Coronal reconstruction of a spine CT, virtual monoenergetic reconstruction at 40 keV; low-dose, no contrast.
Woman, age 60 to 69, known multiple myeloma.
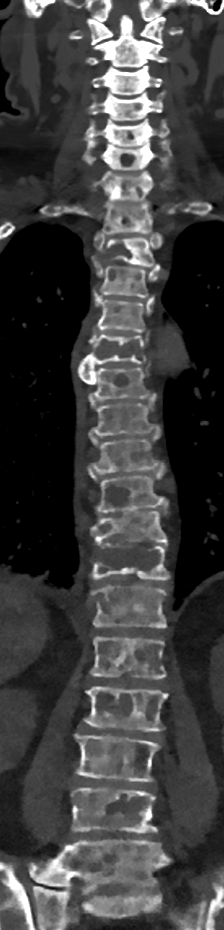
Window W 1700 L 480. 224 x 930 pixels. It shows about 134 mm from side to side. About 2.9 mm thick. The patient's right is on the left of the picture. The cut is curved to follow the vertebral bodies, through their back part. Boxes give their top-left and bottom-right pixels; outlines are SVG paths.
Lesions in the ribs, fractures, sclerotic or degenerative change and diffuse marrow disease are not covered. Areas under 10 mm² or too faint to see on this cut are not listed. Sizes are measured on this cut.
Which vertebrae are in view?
Levels shown: C1 to L5.
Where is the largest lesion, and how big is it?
38 x 15 mm osteolytic lesion, outline M105 548L156 550L159 554V562L149 570L125 566L119 569H111L110 567L107 571L100 573L98 569L106 565L98 560V555L100 550Z.
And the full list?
- 5 x 4 mm osteolytic lesion, at x1=127 y1=132 x2=133 y2=139.
- 9 x 8 mm osteolytic lesion, at x1=121 y1=153 x2=134 y2=166.
- 5 x 3 mm osteolytic lesion, at x1=137 y1=188 x2=141 y2=195.
- 5 x 3 mm osteolytic lesion, in 2 parts (size of the first), x1=111 y1=210 x2=115 y2=217 and x1=122 y1=217 x2=126 y2=223.
- 17 x 9 mm osteolytic lesion, at x1=103 y1=244 x2=131 y2=259.
- 7 x 5 mm osteolytic lesion, at x1=108 y1=269 x2=115 y2=280.
- 5 x 3 mm osteolytic lesion, at x1=114 y1=307 x2=120 y2=312.
- 5 x 3 mm osteolytic lesion, at x1=131 y1=309 x2=138 y2=314.
- 30 x 12 mm osteolytic lesion, outline M103 339L109 342H118L120 346H123L132 340H137L141 349L142 359H137L134 354L128 357H120L117 354H114L110 357L99 359L95 355L94 350Z.
- 10 x 8 mm osteolytic lesion, in 2 parts (size of the first), x1=113 y1=373 x2=128 y2=386 and x1=102 y1=385 x2=107 y2=391.
- 8 x 6 mm osteolytic lesion, at x1=103 y1=409 x2=112 y2=419.
- 13 x 7 mm osteolytic lesion, at x1=130 y1=450 x2=151 y2=462.
- 16 x 13 mm osteolytic lesion, at x1=105 y1=484 x2=129 y2=507.
- 7 x 5 mm osteolytic lesion, at x1=100 y1=523 x2=110 y2=533.
- 7 x 3 mm osteolytic lesion, at x1=131 y1=518 x2=140 y2=523.
- 38 x 15 mm osteolytic lesion, outline M105 548L156 550L159 554V562L149 570L125 566L119 569H111L110 567L107 571L100 573L98 569L106 565L98 560V555L100 550Z.
- 14 x 8 mm osteolytic lesion, in 2 parts (size of the first), x1=108 y1=585 x2=131 y2=600 and x1=95 y1=593 x2=109 y2=613.
- 23 x 17 mm osteolytic lesion, in 3 parts (size of the first), outline M151 644L160 645V648L157 653L160 659L159 669L162 672L161 673H157L153 669H149L150 665L145 660L141 663H138L136 659L130 658L128 662H126L127 657H134V651H143L144 647H147Z, x1=98 y1=641 x2=111 y2=654 and x1=100 y1=661 x2=110 y2=667.
- 23 x 14 mm osteolytic lesion, in 3 parts (size of the first), outline M99 692H106L114 696L113 700L115 704L118 703L121 693L129 694L132 704L129 714L114 715L108 711H104L101 715L98 714L95 704L96 696Z, x1=145 y1=696 x2=158 y2=721 and x1=137 y1=693 x2=141 y2=699.
- 7 x 5 mm osteolytic lesion, at x1=83 y1=761 x2=90 y2=771.
- 21 x 11 mm osteolytic lesion, in 2 parts (size of the first), x1=130 y1=743 x2=149 y2=777 and x1=117 y1=762 x2=122 y2=769.
- 28 x 17 mm osteolytic lesion, outline M121 794L126 795L127 801H129L131 797H147L149 799V803L144 805L142 810L138 812V815L141 818L138 822L125 819L126 816L120 811L111 815L106 814V805L117 801Z.
- 19 x 8 mm osteolytic lesion, in 2 parts (size of the first), outline M112 852L115 853L118 859L113 864L103 862L102 867L98 871H91L88 868L89 863L92 861H96L98 858L105 854H111Z and x1=69 y1=860 x2=82 y2=868.